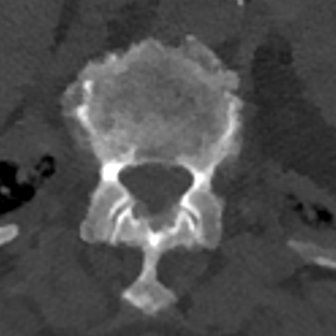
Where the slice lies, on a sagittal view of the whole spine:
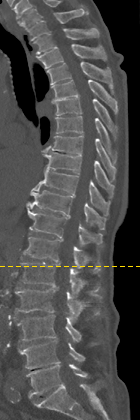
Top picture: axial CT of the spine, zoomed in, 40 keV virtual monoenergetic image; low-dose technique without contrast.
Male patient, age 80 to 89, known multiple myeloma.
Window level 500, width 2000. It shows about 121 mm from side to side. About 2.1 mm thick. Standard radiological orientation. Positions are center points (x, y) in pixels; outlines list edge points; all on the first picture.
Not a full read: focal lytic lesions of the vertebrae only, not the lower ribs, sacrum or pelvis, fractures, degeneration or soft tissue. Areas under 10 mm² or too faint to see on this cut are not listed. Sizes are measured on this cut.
The slice cuts parts of T12 and L1.
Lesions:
No lytic lesion is recorded on this cut.